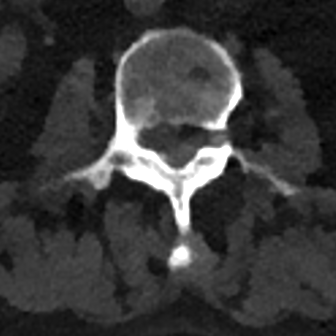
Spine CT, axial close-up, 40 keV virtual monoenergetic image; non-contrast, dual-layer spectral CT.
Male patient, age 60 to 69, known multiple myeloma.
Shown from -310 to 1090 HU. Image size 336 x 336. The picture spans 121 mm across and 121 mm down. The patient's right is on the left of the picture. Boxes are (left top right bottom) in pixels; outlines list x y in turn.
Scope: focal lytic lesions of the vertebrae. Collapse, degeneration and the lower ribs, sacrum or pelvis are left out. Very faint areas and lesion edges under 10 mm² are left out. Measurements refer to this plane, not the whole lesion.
The slice lies in the lumbar spine.
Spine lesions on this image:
- 8 by 4 mm lytic lesion, at (192 67 210 80).